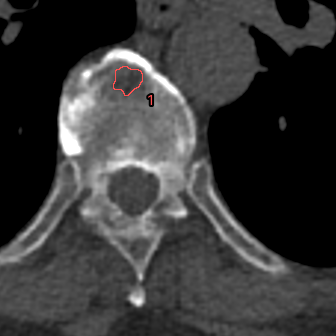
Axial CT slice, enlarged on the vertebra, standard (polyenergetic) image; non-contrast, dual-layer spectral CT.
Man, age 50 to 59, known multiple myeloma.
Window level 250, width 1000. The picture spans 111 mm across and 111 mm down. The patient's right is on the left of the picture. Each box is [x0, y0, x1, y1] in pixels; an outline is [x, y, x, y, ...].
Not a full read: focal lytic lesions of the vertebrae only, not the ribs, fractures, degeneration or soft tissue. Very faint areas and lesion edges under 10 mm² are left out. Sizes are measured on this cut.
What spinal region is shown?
The slice lies in the thoracic spine.
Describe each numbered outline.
1. 10 x 8 mm lytic lesion, at [114, 67, 141, 94].